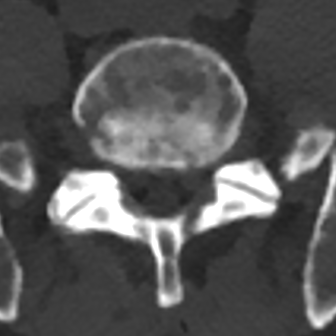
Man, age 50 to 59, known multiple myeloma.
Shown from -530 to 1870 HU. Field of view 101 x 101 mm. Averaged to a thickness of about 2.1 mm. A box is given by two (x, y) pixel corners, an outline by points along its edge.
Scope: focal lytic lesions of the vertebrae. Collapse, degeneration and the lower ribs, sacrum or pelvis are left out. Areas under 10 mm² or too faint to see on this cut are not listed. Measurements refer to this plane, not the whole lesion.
Axial CT slice, enlarged on the vertebra, monoenergetic 40 keV image; low-dose, no contrast.
Lumbar spine.
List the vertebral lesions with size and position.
1.5 x 0.6 cm osteolytic lesion, in 2 parts (size of the first), outline (117, 58) (119, 61) (116, 64) (116, 73) (122, 77) (122, 85) (129, 94) (127, 106) (118, 103) (111, 96) (104, 79) (108, 67) and (82, 89)-(106, 125). 1.3 x 0.7 cm osteolytic lesion, in 4 parts (size of the first), (163, 70)-(205, 94), (218, 93)-(236, 122), (175, 98)-(189, 111) and (218, 76)-(230, 87).
Summary: two osteolytic lesions. The largest measures 1.5 x 0.6 cm.